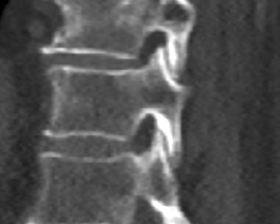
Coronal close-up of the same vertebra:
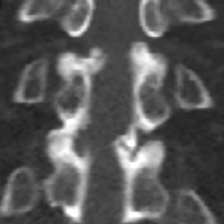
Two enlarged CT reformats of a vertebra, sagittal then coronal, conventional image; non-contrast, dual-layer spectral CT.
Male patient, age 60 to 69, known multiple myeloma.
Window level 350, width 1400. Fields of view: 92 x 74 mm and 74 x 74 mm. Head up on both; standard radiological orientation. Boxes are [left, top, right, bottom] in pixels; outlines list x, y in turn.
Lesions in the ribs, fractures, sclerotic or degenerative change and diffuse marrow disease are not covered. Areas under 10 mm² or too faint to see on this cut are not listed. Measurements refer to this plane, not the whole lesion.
Thoracic spine.
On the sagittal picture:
Lytic lesion, 8 x 3 mm, at [146, 92, 168, 102].
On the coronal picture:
- Lytic lesion, 5 x 3 mm, at [64, 97, 77, 107].
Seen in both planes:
Sagittal [146, 92, 168, 102] matches coronal [64, 97, 77, 107]; AP 7 mm, transverse 4 mm, craniocaudal 3 mm.